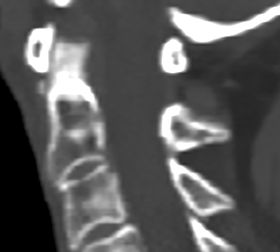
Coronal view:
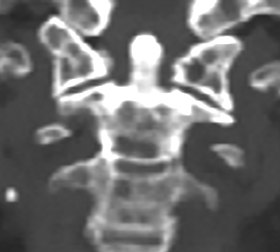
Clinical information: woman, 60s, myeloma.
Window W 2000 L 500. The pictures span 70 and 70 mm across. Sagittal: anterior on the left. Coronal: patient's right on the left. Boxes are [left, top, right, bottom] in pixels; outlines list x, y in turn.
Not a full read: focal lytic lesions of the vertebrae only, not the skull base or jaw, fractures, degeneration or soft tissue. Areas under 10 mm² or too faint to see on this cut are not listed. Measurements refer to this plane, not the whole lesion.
Two enlarged CT reformats of a vertebra, sagittal then coronal, virtual monoenergetic reconstruction at 40 keV; low-dose technique without contrast.
Cervical spine.
The pictures are centered on C2. Neighbors in view: C1, C3 and C4.
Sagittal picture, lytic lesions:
- 1.0 x 0.5 cm osteolytic lesion, at [71, 183, 89, 224].
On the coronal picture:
- 1.0 x 0.5 cm osteolytic lesion, at [118, 135, 155, 157].
- 0.6 x 0.4 cm osteolytic lesion, at [110, 187, 128, 207].
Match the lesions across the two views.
The lesion at [71, 183, 89, 224] (sagittal) is the one at [110, 187, 128, 207] (coronal): 5 mm front to back, 5 mm side to side, 10 mm tall.